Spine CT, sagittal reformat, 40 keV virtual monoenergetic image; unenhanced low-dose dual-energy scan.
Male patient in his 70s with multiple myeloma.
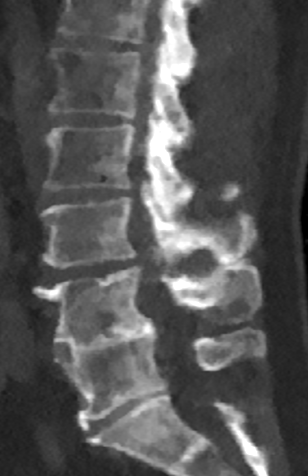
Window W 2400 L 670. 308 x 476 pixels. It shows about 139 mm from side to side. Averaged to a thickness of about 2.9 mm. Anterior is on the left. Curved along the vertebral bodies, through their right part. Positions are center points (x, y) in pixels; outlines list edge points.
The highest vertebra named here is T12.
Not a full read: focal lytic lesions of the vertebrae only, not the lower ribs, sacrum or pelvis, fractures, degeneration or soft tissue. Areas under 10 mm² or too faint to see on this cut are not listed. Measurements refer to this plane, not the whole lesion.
Vertebrae in view: T12 to L5.
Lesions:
- Osteolytic lesion, 10 mm, at center (70, 62).
- Osteolytic lesion, 7 mm, at center (72, 292).
- Osteolytic lesion, 10 mm, at center (105, 322).
- Osteolytic lesion, 9 mm, at center (100, 364).
- Osteolytic lesion, 6 mm, at center (133, 347).